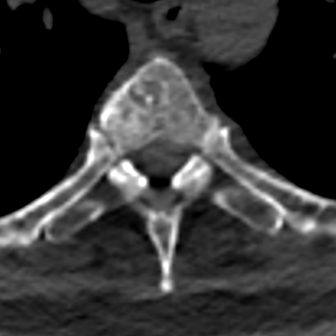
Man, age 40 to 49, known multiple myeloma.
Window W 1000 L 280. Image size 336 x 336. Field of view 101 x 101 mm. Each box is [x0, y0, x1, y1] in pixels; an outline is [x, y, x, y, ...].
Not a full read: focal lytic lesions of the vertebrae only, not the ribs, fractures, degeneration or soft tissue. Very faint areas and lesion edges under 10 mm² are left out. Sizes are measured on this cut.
Axial CT slice, enlarged on the vertebra, standard (polyenergetic) image; low-dose technique without contrast.
The slice lies in the thoracic spine.
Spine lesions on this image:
| Label | Size on this cut | Position |
|---|---|---|
| focal osteolytic lesion | 7 x 4 mm | [146, 81, 158, 101] |